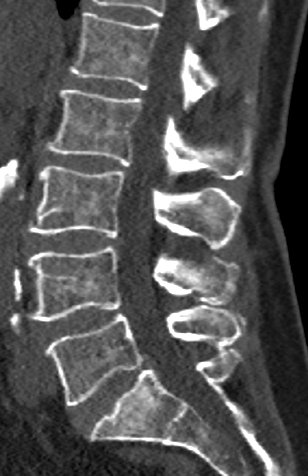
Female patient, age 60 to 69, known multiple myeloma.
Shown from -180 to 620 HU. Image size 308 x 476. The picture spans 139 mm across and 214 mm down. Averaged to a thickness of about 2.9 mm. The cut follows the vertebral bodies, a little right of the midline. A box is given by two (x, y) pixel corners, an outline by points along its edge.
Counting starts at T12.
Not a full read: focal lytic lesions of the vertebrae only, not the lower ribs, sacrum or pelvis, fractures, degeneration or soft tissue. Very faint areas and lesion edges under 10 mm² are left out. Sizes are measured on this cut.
Sagittal reconstruction of a spine CT, standard (polyenergetic) image; non-contrast, dual-layer spectral CT.
Vertebrae in view: T12 to L5.
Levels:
T12: (93, 0)-(229, 29); L1: (70, 13)-(214, 100); L2: (48, 90)-(251, 178); L3: (29, 166)-(240, 246); L4: (28, 247)-(238, 320); L5: (46, 307)-(244, 405)
Findings:
6 x 5 mm focal lytic lesion, at (69, 294)-(81, 305). Focal lytic lesion, 16 x 9 mm, outline (119, 323) (123, 325) (123, 338) (134, 351) (134, 354) (131, 357) (124, 352) (124, 347) (122, 345) (116, 346) (110, 344) (117, 340) (117, 336) (113, 332) (113, 327).
Summary: two focal lytic lesions. Largest: 16 x 9 mm.